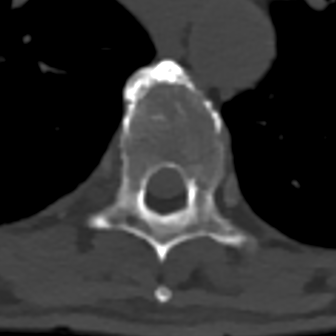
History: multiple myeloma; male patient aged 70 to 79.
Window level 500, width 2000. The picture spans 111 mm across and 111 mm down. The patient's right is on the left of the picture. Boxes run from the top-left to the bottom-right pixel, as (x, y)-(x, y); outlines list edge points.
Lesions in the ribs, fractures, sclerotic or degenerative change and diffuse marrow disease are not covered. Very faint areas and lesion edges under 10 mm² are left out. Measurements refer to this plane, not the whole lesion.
Axial CT of the spine, zoomed in, monoenergetic 40 keV image; low-dose, no contrast.
The slice lies in the thoracic spine.
The vertebra's cross-section is at (89, 62)-(253, 257).
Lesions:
No lytic lesion was outlined on this cut.